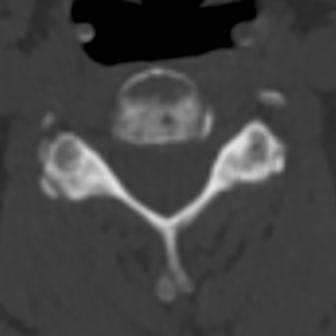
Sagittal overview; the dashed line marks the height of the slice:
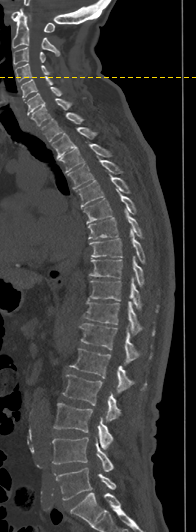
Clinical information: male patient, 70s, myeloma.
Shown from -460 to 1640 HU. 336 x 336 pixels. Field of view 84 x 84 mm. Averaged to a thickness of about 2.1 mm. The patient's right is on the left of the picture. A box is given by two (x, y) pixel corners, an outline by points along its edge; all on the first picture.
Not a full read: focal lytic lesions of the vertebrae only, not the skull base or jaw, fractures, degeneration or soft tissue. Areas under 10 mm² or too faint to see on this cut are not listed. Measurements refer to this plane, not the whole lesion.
First image: transverse CT image centered on the spine, standard (polyenergetic) image; non-contrast, dual-layer spectral CT.
The slice cuts parts of C4 and C5.
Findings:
| Finding | Size | Location |
|---|---|---|
| focal osteolytic lesion | 15 x 6 mm | (128, 77)-(189, 100) |